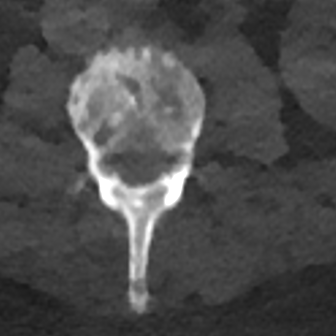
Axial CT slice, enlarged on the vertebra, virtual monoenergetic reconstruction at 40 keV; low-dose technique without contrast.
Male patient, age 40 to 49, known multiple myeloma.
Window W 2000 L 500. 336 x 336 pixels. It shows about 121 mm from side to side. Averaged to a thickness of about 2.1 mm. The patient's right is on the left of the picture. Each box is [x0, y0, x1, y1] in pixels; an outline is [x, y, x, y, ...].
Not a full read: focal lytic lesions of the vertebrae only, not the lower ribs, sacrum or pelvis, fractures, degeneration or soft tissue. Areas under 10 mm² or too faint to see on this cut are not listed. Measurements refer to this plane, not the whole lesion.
Region: lumbar spine.
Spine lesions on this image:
Lytic lesion, 10 by 6 mm, seen as 2 separate areas, of which the first was measured, outline [103, 118, 106, 119, 107, 125, 114, 130, 114, 133, 103, 144, 98, 144, 94, 140, 94, 135, 102, 127] and [88, 102, 101, 120]. 13 by 6 mm lytic lesion, outline [165, 86, 171, 86, 172, 92, 182, 102, 180, 115, 175, 120, 173, 119, 175, 108, 165, 106, 156, 91].
In all, two lytic lesions on this image. Largest: 13 by 6 mm.